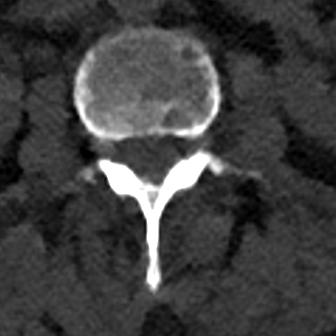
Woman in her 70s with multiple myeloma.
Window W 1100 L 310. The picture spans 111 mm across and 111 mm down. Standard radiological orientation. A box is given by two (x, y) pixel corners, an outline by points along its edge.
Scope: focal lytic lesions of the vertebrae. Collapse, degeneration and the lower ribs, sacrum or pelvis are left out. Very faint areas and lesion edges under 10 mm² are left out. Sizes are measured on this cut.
Spine CT, axial close-up, 40 keV virtual monoenergetic image; low-dose, no contrast.
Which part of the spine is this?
Region: lumbar spine.
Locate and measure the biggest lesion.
0.9 x 0.5 cm lytic lesion, at (161, 110)-(188, 125).